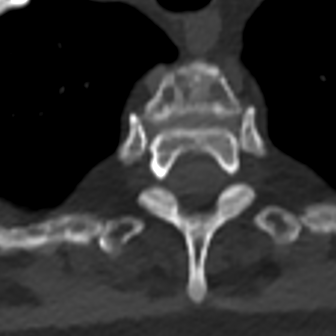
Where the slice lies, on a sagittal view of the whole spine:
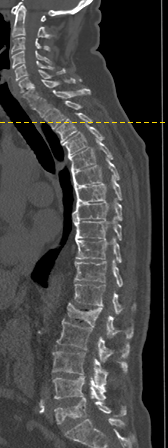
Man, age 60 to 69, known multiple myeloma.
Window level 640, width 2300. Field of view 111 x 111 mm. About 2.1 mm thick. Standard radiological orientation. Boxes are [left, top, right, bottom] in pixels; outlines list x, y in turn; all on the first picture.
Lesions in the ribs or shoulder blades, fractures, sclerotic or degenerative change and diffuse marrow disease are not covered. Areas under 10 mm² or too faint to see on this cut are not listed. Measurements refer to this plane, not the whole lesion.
First image: transverse CT image centered on the spine, 40 keV virtual monoenergetic image; low-dose technique without contrast.
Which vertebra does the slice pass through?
The slice cuts parts of T2, T3 and T4.
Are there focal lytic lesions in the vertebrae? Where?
0.6 x 0.4 cm focal osteolytic lesion, in 2 parts (size of the first), [162, 87, 173, 104] and [177, 76, 191, 98].
0.7 x 0.5 cm focal osteolytic lesion, at [210, 81, 224, 98].